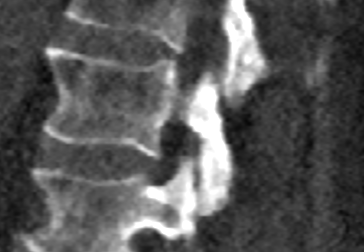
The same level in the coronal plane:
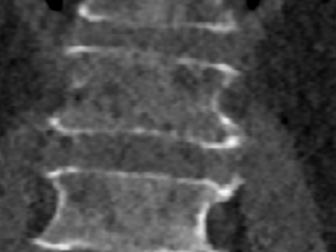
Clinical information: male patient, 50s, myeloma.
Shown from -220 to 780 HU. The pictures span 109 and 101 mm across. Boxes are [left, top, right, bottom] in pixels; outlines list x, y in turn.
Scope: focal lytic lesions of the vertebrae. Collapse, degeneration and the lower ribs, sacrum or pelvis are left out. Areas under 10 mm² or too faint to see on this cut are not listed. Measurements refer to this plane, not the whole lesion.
Sagittal and coronal CT close-ups of one vertebra, conventional reconstruction; low-dose technique without contrast.
The pictures show the thoracic and lumbar spine.
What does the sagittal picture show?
- Partly shown osteolytic lesion, at [134, 0, 155, 10].
- 9 x 7 mm osteolytic lesion, at [59, 60, 84, 87]; attenuation near 20 HU.
- 10 x 7 mm osteolytic lesion, in 2 parts (size of the first), [95, 70, 123, 95] and [130, 84, 146, 97]; attenuation near 10 HU.
- 5 x 3 mm osteolytic lesion, at [89, 200, 105, 209].
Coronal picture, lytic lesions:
6 x 4 mm osteolytic lesion, at [99, 82, 117, 96].
9 x 6 mm osteolytic lesion, at [172, 65, 198, 91]; attenuation near 10 HU.
5 x 3 mm osteolytic lesion, at [70, 190, 86, 201].